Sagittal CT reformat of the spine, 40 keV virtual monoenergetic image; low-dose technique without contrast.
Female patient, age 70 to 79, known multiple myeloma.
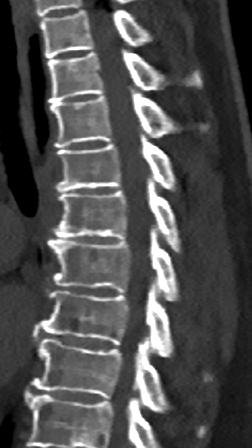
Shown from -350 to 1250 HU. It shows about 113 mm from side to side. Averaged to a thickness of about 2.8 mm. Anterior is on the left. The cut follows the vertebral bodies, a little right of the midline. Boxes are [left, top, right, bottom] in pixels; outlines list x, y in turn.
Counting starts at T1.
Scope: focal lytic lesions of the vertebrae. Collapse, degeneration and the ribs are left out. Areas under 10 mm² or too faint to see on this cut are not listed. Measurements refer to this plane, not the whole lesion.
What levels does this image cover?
Levels shown: T1 to T10.
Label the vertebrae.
T1: [35, 0, 131, 15]
T2: [40, 11, 146, 57]
T3: [48, 53, 201, 102]
T4: [52, 93, 172, 145]
T5: [58, 138, 172, 190]
T6: [56, 182, 177, 248]
T7: [49, 232, 177, 300]
T8: [35, 289, 172, 356]
T9: [33, 339, 166, 410]
T10: [25, 393, 156, 447]
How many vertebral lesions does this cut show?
Eight focal lytic lesions.
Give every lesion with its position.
Focal lytic lesion, 5 x 3 mm, at [142, 76, 150, 85].
Focal lytic lesion, 13 x 5 mm, at [70, 198, 82, 226].
Focal lytic lesion, 14 x 6 mm, at [66, 247, 80, 275].
Focal lytic lesion, 5 x 4 mm, at [70, 319, 78, 329].
Focal lytic lesion, 8 x 6 mm, at [48, 370, 63, 385].
Focal lytic lesion, 8 x 5 mm, at [52, 351, 65, 363].
Focal lytic lesion, 9 x 5 mm, at [39, 404, 51, 422].
Focal lytic lesion, 4 x 2 mm, at [99, 434, 104, 443].